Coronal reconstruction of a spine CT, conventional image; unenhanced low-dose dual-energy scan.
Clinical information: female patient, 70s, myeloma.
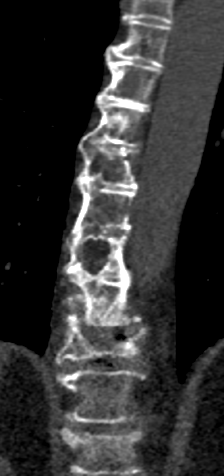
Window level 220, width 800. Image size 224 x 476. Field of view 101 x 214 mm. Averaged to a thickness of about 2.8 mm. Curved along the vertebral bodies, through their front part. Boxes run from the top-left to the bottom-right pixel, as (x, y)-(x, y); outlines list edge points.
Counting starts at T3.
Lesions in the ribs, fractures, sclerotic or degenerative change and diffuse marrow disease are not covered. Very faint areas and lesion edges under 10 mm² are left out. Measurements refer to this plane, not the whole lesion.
The image shows T3 to L1.
Levels:
T3: (125, 0)-(173, 22); T4: (111, 21)-(169, 65); T5: (100, 60)-(159, 101); T6: (80, 96)-(147, 146); T7: (79, 146)-(136, 189); T8: (73, 183)-(134, 235); T9: (66, 229)-(129, 278); T10: (67, 276)-(138, 326); T11: (56, 316)-(142, 361); T12: (57, 370)-(144, 423); L1: (60, 429)-(140, 474)
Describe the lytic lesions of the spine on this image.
| Finding | Size | Location |
|---|---|---|
| lytic lesion | 9 x 6 mm | (139, 39)-(155, 56) |
| lytic lesion | 13 x 8 mm, attenuation near 50 HU | (118, 71)-(140, 96) |
| lytic lesion | 16 x 11 mm, attenuation near 20 HU | (90, 154)-(123, 179) |
| lytic lesion | 14 x 12 mm, attenuation near -40 HU | seen as 3 separate areas, of which the first was measured, (83, 239)-(109, 270), outline (101, 195) (107, 195) (109, 201) (117, 203) (117, 209) (122, 209) (122, 211) (116, 213) (114, 220) (110, 220) (108, 214) (100, 210) (94, 203) (96, 198) and (105, 229)-(126, 237) |
| lytic lesion | 14 x 7 mm, attenuation near 50 HU | (84, 334)-(115, 349) |
| lytic lesion | 6 x 3 mm | (112, 462)-(123, 469) |